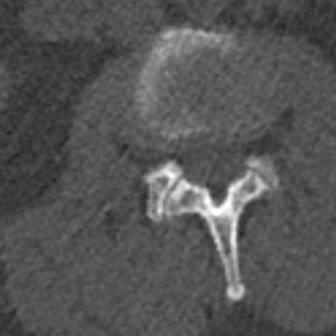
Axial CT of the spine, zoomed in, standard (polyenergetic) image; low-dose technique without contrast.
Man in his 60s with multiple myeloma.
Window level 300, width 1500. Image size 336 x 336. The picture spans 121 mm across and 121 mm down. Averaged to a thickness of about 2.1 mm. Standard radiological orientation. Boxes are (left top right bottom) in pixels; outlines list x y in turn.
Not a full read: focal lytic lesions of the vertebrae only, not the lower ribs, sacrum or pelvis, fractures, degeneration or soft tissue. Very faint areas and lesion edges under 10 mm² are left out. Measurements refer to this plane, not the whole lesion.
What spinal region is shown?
Lumbar spine.
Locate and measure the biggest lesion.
No lytic lesion was outlined on this cut.